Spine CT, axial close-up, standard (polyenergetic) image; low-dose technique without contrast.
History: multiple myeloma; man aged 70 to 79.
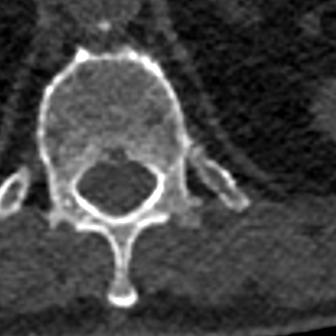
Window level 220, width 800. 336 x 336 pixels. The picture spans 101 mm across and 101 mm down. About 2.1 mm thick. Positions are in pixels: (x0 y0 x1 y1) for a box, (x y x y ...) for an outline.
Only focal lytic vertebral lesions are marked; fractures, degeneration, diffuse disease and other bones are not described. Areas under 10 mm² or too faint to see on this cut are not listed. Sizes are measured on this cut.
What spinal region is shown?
The slice lies in the thoracic spine.
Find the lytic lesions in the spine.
No lytic lesion was outlined on this cut.